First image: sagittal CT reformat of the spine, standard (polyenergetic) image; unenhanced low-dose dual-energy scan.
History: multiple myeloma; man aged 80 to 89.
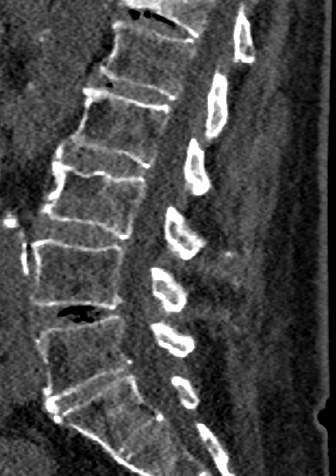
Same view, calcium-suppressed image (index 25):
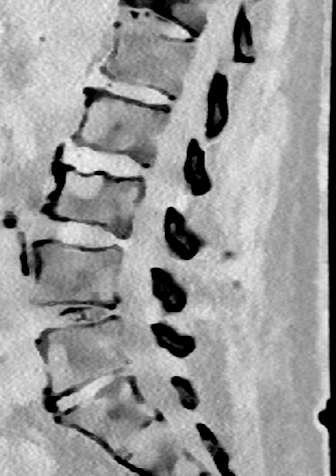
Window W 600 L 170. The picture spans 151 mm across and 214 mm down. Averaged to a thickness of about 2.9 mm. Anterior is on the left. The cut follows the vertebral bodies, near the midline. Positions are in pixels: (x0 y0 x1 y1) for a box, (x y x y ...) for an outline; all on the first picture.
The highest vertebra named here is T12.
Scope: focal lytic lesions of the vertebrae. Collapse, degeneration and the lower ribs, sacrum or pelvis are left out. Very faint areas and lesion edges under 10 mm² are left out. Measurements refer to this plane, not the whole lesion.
Vertebrae in view: T12 to L5.
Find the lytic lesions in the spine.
| Finding | Size | Location |
|---|---|---|
| lytic lesion | 19 mm | (82 99 114 138) |
| lytic lesion | 18 mm | (63 173 101 198) |
| lytic lesion | 14 mm | (48 344 67 374) |